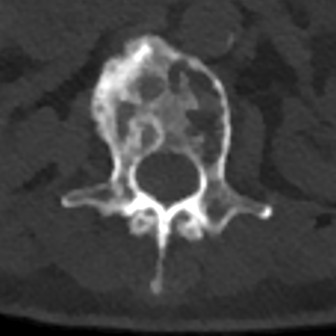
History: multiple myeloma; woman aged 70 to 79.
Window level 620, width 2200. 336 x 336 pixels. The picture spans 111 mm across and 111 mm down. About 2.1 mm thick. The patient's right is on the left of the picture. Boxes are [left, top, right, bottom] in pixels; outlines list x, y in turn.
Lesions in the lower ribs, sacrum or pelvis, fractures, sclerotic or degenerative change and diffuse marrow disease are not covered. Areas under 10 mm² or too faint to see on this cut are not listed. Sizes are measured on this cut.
Axial CT of the spine, zoomed in, 40 keV virtual monoenergetic image; low-dose technique without contrast.
Region: thoracic and lumbar spine.
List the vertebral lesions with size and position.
| Finding | Size | Location |
|---|---|---|
| focal osteolytic lesion | 12 by 6 mm | [118, 104, 135, 137] |
| focal osteolytic lesion | 8 by 7 mm | [139, 75, 161, 100] |
| focal osteolytic lesion | 36 by 14 mm | outline [176, 62, 183, 62, 187, 68, 206, 75, 217, 93, 215, 105, 219, 109, 216, 124, 220, 152, 209, 165, 204, 161, 203, 135, 190, 135, 186, 131, 192, 124, 186, 116, 187, 112, 202, 109, 207, 101, 192, 93, 189, 79, 183, 70, 179, 72, 178, 91, 172, 91, 168, 70] |
| focal osteolytic lesion | 6 by 5 mm | [208, 201, 223, 218] |